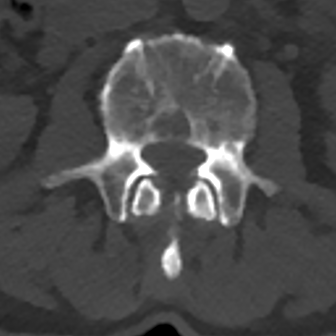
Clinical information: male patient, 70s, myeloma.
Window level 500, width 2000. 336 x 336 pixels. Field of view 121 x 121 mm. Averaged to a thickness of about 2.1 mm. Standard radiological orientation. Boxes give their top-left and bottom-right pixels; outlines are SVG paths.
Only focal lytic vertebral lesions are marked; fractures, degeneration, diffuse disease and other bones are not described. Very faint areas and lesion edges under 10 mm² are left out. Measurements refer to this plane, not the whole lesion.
Spine CT, axial close-up, virtual monoenergetic reconstruction at 40 keV; unenhanced low-dose dual-energy scan.
Region: lumbar spine.
Recorded lesions:
| Finding | Size | Location |
|---|---|---|
| focal osteolytic lesion | 12 mm | x1=155 y1=111 x2=187 y2=135 |